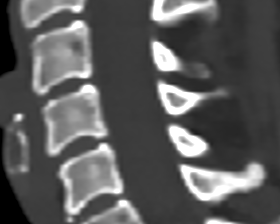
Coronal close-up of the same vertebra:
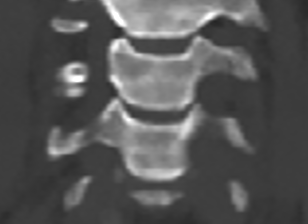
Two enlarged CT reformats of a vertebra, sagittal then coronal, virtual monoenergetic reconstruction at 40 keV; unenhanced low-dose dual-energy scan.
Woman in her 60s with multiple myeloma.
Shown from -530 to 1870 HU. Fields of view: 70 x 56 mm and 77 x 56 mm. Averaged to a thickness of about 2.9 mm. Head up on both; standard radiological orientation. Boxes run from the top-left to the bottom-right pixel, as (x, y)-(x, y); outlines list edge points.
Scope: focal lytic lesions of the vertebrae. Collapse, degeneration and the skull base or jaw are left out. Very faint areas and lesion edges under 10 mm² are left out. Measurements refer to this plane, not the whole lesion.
The pictures show the cervical spine.
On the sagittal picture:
No lytic lesion is recorded on this cut.
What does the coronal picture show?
No focal lytic lesion is marked on this image.